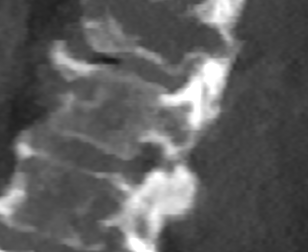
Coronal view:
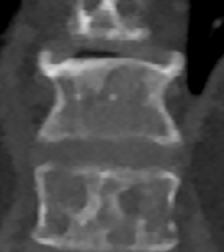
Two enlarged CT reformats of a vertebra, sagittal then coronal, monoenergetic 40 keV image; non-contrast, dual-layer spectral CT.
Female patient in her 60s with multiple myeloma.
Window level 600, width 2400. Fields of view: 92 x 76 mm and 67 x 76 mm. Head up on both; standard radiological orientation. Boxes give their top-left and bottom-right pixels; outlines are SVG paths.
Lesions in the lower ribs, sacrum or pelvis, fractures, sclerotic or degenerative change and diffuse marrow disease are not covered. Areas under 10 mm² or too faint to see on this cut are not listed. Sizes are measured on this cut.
The pictures show the thoracic and lumbar spine.
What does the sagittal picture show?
Osteolytic lesion, partly shown, outline M93 0L161 2L172 28L207 26L219 36V43L205 51H186L178 63H172L140 45L138 37L124 30L117 19L94 17Z. 0.9 x 0.6 cm osteolytic lesion, at x1=69 y1=80 x2=99 y2=99. Osteolytic lesion, 1.5 x 0.9 cm, outline M122 87L131 91L137 98L134 101L121 99L118 102L121 110L112 116L124 119L120 129L103 130L102 125L95 122L96 112L105 103L117 98V93Z. Osteolytic lesion, 2.8 x 2.0 cm, outline M67 173L104 181V189L118 204L116 210L95 222L101 233L97 241L84 243L83 234L73 228L63 213L54 214L39 229L30 222L31 216L25 211L28 197L37 188L55 192Z.
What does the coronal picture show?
Osteolytic lesion, 2.4 x 1.8 cm, in 4 parts (size of the first), x1=108 y1=181 x2=170 y2=244, x1=48 y1=171 x2=83 y2=205, x1=48 y1=214 x2=69 y2=235 and x1=103 y1=182 x2=115 y2=194.